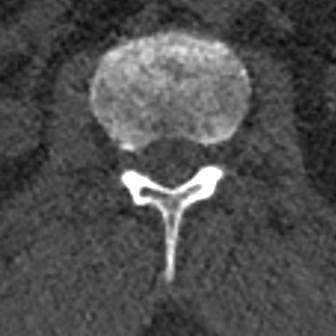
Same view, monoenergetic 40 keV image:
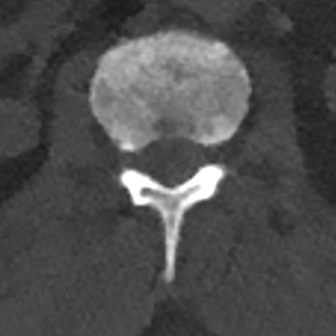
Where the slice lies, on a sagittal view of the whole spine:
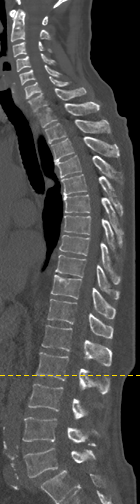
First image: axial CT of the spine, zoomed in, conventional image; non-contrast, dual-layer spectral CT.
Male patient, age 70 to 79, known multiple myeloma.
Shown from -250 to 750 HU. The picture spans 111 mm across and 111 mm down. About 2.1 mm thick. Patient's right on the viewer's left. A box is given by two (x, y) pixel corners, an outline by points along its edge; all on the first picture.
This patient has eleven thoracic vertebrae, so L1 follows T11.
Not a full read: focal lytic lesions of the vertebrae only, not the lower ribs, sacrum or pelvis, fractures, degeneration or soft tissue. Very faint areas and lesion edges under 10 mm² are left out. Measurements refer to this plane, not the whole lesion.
Level: L2.
The vertebra's cross-section is at (89, 34)-(251, 278).
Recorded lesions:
No focal lytic lesion is marked on this image.